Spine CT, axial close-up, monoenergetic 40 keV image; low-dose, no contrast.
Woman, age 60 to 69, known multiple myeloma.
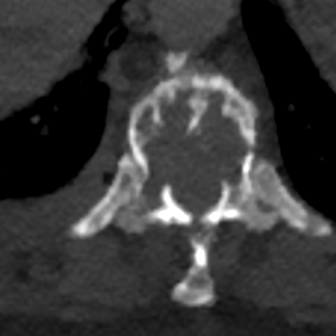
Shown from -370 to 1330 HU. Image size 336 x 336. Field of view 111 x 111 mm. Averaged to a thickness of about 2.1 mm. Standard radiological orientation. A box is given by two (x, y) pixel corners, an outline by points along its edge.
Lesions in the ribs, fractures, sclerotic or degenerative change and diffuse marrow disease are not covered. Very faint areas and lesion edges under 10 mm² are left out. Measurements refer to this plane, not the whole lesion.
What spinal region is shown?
Thoracic spine.
Levels in the slice: T10 and T11.
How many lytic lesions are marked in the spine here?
One focal osteolytic lesion.
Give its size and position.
45 x 33 mm focal osteolytic lesion, in 2 parts (size of the first), outline (189, 89) (191, 95) (185, 103) (191, 110) (190, 132) (198, 130) (210, 103) (208, 97) (221, 93) (221, 115) (235, 124) (247, 145) (239, 159) (241, 175) (231, 184) (214, 158) (183, 153) (162, 165) (161, 204) (149, 208) (142, 192) (151, 176) (145, 145) (162, 125) (160, 106) (170, 105) (179, 91) and (136, 109)-(152, 133).